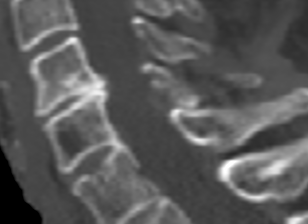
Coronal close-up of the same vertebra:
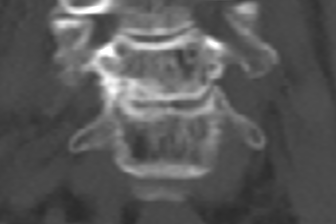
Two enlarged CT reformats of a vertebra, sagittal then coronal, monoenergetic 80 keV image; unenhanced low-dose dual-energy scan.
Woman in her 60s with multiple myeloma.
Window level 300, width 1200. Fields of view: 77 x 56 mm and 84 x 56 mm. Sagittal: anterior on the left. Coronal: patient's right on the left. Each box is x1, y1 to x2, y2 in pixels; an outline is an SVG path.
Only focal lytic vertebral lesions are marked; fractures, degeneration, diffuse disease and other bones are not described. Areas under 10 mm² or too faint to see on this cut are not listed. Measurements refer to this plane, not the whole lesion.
Region: cervical and thoracic spine.
The pictures are centered on C6. Neighbors in view: C4, C5, C7 and T1.
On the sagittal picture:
Focal lytic lesion, 9 x 6 mm, outline M60 124L73 125L85 142L72 156L58 143Z.
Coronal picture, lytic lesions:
Focal lytic lesion, 7 x 3 mm, at x1=175 y1=48 x2=193 y2=75.
Focal lytic lesion, 11 x 6 mm, outline M127 124L146 130L151 149L159 155L145 159L133 156L131 144L124 140V126Z.
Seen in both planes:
The lesion at x1=58 y1=124 x2=85 y2=156 (sagittal) is the one at x1=124 y1=124 x2=159 y2=159 (coronal): 7 mm front to back, 9 mm side to side, 9 mm tall.